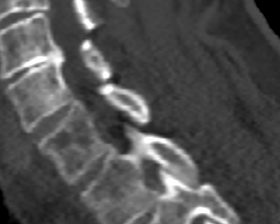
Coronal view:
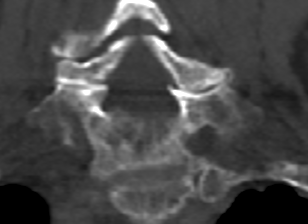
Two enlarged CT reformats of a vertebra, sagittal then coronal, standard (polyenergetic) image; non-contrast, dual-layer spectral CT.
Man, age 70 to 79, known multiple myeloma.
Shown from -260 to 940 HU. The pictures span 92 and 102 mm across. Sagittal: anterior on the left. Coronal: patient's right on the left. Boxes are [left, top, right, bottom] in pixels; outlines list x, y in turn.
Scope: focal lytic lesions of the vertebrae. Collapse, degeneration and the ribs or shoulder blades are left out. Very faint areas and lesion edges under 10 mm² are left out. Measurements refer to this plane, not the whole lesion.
Cervical and thoracic spine.
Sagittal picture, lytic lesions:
Focal lytic lesion, 5 x 3 mm, at [23, 107, 34, 120].
Focal lytic lesion, 13 x 10 mm, outline [75, 120, 82, 120, 88, 130, 88, 138, 91, 140, 89, 149, 85, 149, 75, 141, 63, 148, 57, 148, 53, 140, 60, 133, 70, 134, 74, 130, 73, 121].
Focal lytic lesion, 6 x 5 mm, at [65, 157, 82, 171].
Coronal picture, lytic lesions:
- Focal lytic lesion, 10 x 7 mm, seen as 2 separate areas, of which the first was measured, [107, 128, 133, 152] and [135, 139, 143, 152].